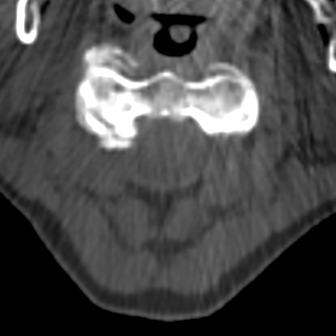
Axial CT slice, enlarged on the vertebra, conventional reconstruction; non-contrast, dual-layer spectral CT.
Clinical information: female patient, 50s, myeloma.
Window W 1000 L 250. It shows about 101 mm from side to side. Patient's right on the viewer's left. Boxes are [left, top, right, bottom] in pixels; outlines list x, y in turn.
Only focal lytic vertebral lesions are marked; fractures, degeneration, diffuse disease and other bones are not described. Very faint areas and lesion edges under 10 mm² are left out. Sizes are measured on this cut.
Levels in the slice: C1 and C2.
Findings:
No focal lytic lesion is marked on this image.